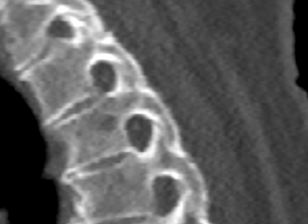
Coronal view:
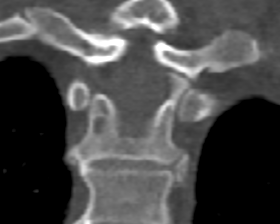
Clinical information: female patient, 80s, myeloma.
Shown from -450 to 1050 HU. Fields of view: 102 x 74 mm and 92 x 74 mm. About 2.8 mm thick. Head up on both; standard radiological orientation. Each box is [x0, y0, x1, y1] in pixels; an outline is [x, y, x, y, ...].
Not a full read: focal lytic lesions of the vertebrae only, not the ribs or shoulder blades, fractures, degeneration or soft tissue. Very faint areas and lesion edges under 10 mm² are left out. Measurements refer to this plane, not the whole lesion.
Two enlarged CT reformats of a vertebra, sagittal then coronal, standard (polyenergetic) image; unenhanced low-dose dual-energy scan.
Thoracic spine.
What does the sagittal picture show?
Lytic lesion, 6 x 4 mm, at [100, 116, 114, 130].
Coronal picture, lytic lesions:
- Lytic lesion, 6 x 4 mm, at [93, 118, 106, 133].
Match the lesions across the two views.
Sagittal [100, 116, 114, 130] matches coronal [93, 118, 106, 133]; AP 5 mm, transverse 4 mm, craniocaudal 5 mm.